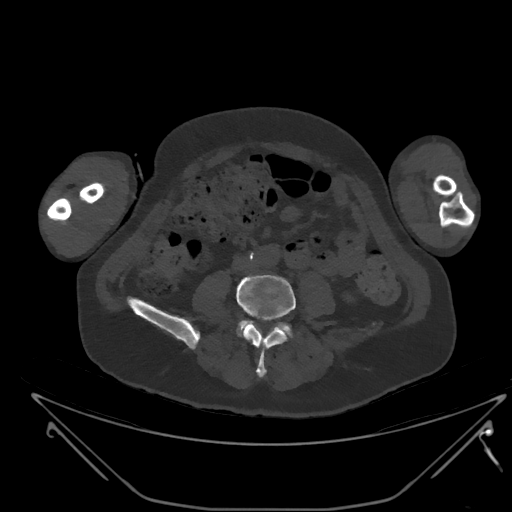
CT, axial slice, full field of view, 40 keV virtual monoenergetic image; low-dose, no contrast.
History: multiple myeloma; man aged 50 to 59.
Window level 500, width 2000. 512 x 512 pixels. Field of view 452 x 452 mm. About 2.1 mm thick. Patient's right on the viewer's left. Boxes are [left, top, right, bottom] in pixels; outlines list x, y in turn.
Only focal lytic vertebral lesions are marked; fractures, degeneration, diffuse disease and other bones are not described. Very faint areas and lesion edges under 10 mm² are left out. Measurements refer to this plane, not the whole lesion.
The slice lies in the lumbar spine.
Lesions:
No lytic lesion was outlined on this cut.